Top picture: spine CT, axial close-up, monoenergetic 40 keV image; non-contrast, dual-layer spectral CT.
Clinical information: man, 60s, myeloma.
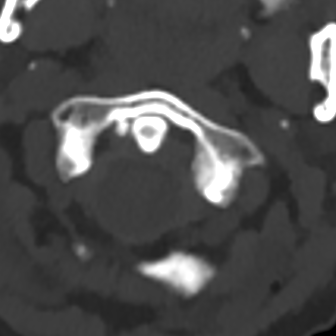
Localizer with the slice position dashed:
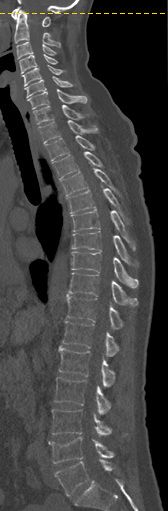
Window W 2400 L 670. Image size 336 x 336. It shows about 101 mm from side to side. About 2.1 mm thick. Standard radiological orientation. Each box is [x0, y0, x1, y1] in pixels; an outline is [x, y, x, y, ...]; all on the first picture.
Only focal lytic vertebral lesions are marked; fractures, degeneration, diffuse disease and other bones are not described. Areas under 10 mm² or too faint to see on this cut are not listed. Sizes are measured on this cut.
Levels in the slice: C1 and C2.
Vertebra: [51, 92, 263, 204].
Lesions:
No lytic lesion was outlined on this cut.